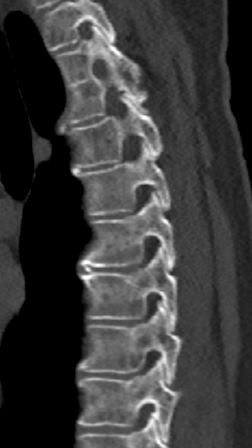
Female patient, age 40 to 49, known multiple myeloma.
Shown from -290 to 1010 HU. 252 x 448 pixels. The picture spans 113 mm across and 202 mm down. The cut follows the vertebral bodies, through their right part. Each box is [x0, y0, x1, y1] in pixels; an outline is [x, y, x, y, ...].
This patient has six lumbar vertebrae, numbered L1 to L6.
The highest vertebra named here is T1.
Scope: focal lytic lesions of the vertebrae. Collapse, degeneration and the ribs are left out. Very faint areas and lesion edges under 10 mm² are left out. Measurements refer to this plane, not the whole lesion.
Sagittal reconstruction of a spine CT, standard (polyenergetic) image; non-contrast, dual-layer spectral CT.
Vertebrae in view: T1 to T11.
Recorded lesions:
| Label | Size on this cut | Position |
|---|---|---|
| focal lytic lesion | 6 x 3 mm | [49, 31, 55, 44] |
| focal lytic lesion | 9 x 6 mm | [88, 131, 102, 150] |